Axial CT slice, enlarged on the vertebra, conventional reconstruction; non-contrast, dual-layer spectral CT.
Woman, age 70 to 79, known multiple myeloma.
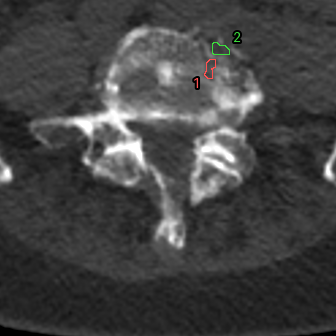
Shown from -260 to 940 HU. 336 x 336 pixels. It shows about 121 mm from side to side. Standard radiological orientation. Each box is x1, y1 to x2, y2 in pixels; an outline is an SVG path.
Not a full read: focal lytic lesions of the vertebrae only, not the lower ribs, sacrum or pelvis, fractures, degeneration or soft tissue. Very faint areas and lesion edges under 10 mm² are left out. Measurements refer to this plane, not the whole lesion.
The slice lies in the lumbar spine.
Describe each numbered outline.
1. Lytic lesion, 0.7 x 0.3 cm, at x1=205 y1=60 x2=214 y2=77.
2. 0.6 x 0.4 cm lytic lesion, at x1=213 y1=43 x2=228 y2=53.